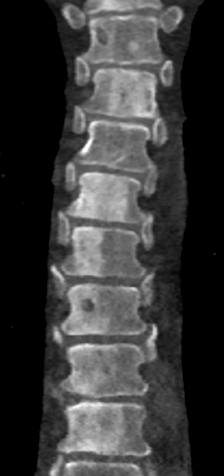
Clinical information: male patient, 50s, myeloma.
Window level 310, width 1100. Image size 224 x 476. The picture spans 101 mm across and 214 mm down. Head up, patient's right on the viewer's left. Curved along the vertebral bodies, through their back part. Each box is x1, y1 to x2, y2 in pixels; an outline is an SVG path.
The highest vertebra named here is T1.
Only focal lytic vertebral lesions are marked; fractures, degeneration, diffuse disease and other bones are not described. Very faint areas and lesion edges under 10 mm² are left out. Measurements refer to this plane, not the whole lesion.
Coronal CT reformat of the spine, standard (polyenergetic) image; low-dose, no contrast.
Vertebrae in view: T1 to T10.
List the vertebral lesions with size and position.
Focal lytic lesion, 8 mm, at x1=96 y1=27 x2=106 y2=44.
Focal lytic lesion, 7 mm, at x1=82 y1=298 x2=93 y2=311.